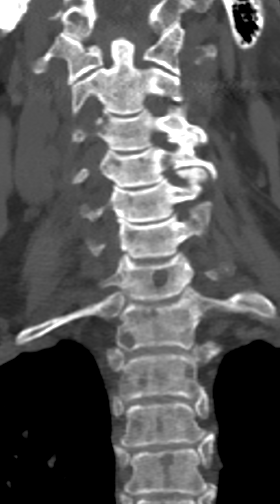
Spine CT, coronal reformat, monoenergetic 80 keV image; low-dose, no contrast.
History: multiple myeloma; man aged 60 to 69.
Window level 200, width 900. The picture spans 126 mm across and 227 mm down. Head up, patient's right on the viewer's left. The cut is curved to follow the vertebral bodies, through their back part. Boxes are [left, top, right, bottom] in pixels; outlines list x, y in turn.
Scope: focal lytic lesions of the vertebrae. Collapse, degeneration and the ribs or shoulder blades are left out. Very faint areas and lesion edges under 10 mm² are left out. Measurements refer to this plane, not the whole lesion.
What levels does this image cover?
Levels shown: C1 to T5.
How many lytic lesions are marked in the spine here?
Seven focal lytic lesions.
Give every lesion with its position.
- 8 by 5 mm focal lytic lesion, at [96, 116, 108, 132].
- 10 by 7 mm focal lytic lesion, at [152, 269, 170, 287].
- 7 by 5 mm focal lytic lesion, at [121, 333, 134, 347].
- 6 by 3 mm focal lytic lesion, at [143, 310, 156, 317].
- 4 by 4 mm focal lytic lesion, at [139, 376, 147, 384].
- 4 by 3 mm focal lytic lesion, at [185, 368, 192, 374].
- 15 by 6 mm focal lytic lesion, at [160, 454, 173, 487].